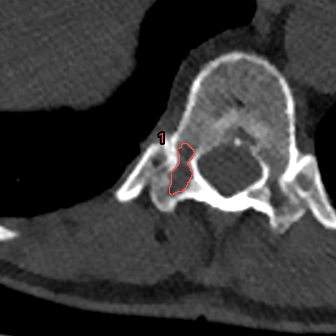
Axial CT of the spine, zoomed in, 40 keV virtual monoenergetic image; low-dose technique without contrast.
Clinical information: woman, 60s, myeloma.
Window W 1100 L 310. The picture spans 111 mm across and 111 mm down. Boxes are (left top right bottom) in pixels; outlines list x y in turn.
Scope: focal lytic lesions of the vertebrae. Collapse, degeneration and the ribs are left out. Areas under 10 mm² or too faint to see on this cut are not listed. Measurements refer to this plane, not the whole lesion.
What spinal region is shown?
Thoracic spine.
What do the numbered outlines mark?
1. 17 by 6 mm osteolytic lesion, outline (183 144 186 144 193 152 186 162 191 174 181 190 171 193 172 172 180 163 178 149).